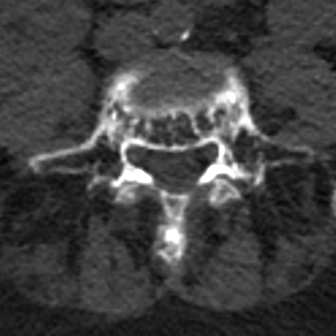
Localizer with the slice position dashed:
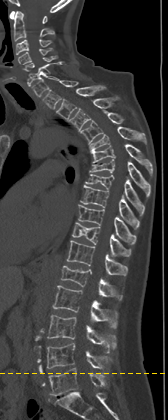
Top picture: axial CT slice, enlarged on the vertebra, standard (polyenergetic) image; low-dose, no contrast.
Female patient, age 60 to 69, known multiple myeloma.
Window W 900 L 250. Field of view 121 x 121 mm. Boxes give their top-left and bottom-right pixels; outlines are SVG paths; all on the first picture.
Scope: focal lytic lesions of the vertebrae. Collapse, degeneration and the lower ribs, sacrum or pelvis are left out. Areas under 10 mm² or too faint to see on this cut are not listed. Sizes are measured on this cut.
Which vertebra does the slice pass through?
Levels in the slice: L4 and L5.
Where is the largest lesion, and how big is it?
17 x 8 mm focal lytic lesion, at x1=149 y1=122 x2=195 y2=143.
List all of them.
- 17 x 8 mm focal lytic lesion, at x1=149 y1=122 x2=195 y2=143.
- 11 x 6 mm focal lytic lesion, at x1=235 y1=130 x2=253 y2=159.